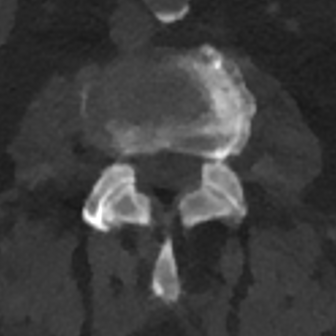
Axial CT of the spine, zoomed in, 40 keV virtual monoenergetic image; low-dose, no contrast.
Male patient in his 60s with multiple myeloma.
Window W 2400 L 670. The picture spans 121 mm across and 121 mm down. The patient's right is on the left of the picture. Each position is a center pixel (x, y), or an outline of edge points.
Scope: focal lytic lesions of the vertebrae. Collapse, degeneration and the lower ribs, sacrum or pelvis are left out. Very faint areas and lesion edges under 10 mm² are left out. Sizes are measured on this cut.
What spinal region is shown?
Region: lumbar spine.
The slice cuts parts of L3 and L4.
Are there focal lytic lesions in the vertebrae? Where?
No lytic lesion was outlined on this cut.